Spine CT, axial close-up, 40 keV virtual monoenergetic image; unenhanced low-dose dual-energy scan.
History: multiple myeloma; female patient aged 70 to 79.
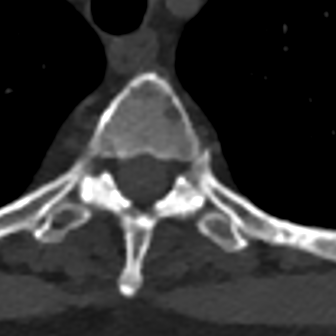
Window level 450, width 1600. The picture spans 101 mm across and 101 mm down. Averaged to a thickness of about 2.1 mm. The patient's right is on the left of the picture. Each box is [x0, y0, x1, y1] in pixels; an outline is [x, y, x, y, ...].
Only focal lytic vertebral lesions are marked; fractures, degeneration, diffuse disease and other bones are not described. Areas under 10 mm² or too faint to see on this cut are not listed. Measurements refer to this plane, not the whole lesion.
The slice lies in the thoracic spine.
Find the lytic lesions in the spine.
5 x 3 mm lytic lesion, at [164, 107, 180, 118].
Summary: one lytic lesion.